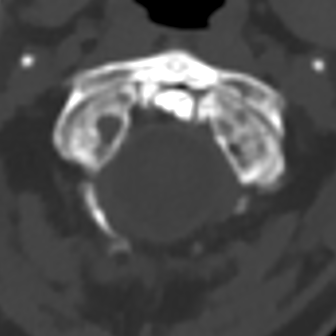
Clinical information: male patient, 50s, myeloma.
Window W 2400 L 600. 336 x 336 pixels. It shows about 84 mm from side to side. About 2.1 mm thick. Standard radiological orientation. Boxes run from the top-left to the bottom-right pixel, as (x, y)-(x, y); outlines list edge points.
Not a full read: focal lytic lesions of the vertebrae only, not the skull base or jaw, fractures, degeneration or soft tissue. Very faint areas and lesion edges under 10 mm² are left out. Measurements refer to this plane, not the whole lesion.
Axial CT slice, enlarged on the vertebra, 40 keV virtual monoenergetic image; low-dose, no contrast.
Levels in the slice: C1 and C2.
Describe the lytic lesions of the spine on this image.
No lytic lesion is recorded on this cut.